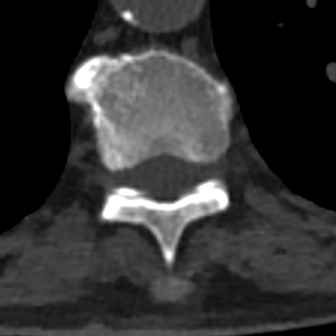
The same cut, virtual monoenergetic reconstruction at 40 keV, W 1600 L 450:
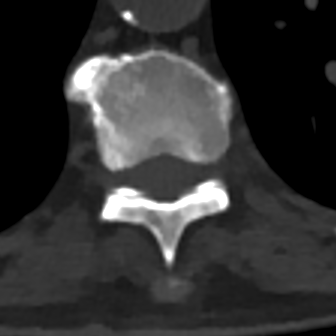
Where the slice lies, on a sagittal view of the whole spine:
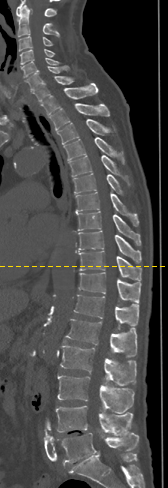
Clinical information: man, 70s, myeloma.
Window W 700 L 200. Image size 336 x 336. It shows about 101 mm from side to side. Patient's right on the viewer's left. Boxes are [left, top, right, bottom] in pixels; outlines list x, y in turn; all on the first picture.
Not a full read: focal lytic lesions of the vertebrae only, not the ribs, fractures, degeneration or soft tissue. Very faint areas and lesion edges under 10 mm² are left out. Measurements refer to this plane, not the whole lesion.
Top picture: axial CT of the spine, zoomed in, monoenergetic 80 keV image; unenhanced low-dose dual-energy scan.
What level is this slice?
This is T10.
T10 lies at [73, 50, 228, 262].
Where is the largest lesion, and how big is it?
No focal lytic lesion is marked on this image.